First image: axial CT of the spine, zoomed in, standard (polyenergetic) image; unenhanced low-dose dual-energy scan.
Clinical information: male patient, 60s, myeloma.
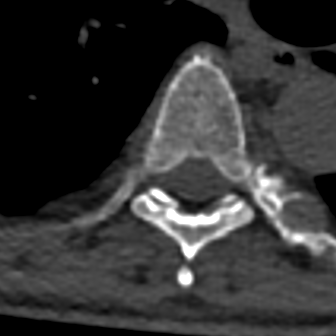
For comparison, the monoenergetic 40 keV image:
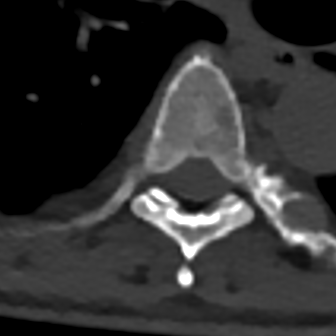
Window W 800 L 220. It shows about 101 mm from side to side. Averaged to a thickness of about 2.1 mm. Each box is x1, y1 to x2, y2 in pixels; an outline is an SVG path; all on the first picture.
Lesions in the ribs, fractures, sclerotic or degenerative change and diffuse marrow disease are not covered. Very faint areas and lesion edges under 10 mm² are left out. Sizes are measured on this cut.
Region: thoracic spine.
This is T6.
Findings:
[{"label": "lytic lesion", "size": "8 by 5 mm", "location": "x1=216 y1=106 x2=234 y2=131"}]